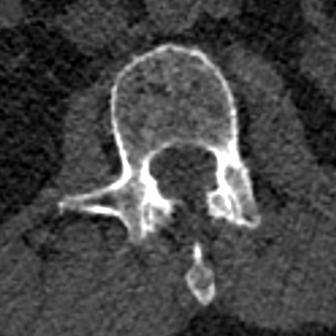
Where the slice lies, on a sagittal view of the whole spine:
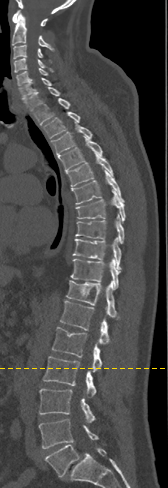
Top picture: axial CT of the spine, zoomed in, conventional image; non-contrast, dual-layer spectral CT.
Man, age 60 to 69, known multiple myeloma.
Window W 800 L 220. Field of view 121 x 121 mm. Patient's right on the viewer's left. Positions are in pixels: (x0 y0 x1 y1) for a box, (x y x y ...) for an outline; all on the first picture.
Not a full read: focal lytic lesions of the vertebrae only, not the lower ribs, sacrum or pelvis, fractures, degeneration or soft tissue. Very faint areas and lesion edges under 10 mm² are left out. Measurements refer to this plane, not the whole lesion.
Levels in the slice: L1 and L2.
Spine lesions on this image:
- Lytic lesion, 8 mm, at (149 83 167 95).
- Lytic lesion, 6 mm, at (208 105 222 117).